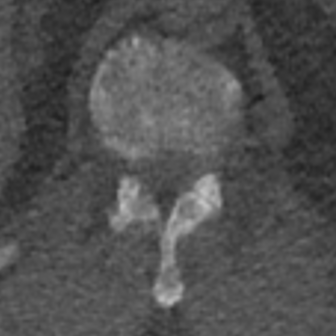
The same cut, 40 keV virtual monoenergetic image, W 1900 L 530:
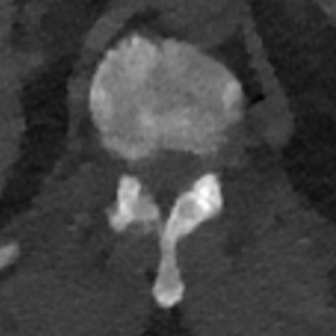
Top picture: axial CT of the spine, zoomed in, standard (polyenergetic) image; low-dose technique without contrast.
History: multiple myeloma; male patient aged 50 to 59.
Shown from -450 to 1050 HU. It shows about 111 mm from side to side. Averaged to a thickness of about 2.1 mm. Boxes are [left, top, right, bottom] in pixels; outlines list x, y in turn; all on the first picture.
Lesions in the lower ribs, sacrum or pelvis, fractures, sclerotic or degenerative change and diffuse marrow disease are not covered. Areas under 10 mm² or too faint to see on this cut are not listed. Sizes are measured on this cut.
Region: thoracic and lumbar spine.
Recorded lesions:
No lytic lesion is recorded on this cut.